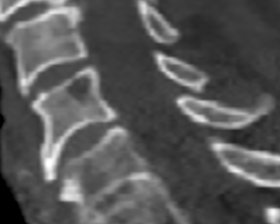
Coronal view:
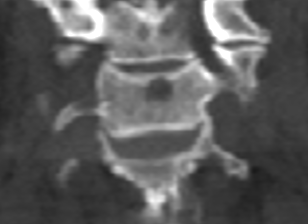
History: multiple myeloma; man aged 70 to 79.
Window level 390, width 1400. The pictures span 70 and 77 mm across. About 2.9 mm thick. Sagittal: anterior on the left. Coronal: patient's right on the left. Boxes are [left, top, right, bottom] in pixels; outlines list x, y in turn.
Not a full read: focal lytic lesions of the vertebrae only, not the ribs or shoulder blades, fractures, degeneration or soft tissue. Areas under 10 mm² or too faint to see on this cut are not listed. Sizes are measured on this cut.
Spine CT, one level in sagittal and coronal reformats, conventional image; unenhanced low-dose dual-energy scan.
Region: cervical spine.
Centered on C5. Neighbors in view: C3, C4, C6 and C7.
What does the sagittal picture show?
- Focal osteolytic lesion, 7 x 5 mm, at [68, 77, 87, 103].
- Focal osteolytic lesion, 5 x 4 mm, at [115, 153, 135, 169].
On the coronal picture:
- Focal osteolytic lesion, 7 x 5 mm, at [146, 80, 172, 100].
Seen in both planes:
The lesion at [68, 77, 87, 103] (sagittal) is the one at [146, 80, 172, 100] (coronal): 5 mm front to back, 7 mm side to side, 7 mm tall.